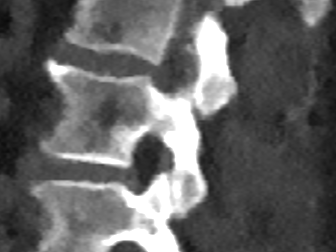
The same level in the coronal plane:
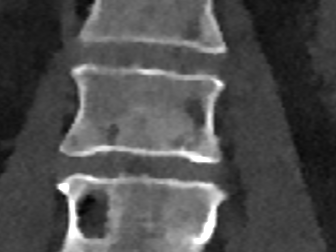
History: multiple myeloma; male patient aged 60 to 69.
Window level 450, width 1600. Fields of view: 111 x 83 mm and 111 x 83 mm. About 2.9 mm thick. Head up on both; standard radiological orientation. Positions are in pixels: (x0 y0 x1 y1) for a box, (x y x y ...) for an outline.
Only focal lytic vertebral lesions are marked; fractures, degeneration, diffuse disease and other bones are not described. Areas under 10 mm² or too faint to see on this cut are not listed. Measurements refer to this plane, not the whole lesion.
Spine CT, one level in sagittal and coronal reformats, monoenergetic 40 keV image; non-contrast, dual-layer spectral CT.
Region: thoracic and lumbar spine.
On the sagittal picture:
10 mm focal lytic lesion, at (93 20 121 41). Focal lytic lesion, 12 mm, at (93 94 123 129).
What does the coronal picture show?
8 mm focal lytic lesion, at (184 19 198 39). Focal lytic lesion, 7 mm, at (107 124 118 145). Focal lytic lesion, 10 mm, at (184 98 204 128). Focal lytic lesion, 15 mm, at (78 195 106 238).
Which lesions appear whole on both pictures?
The lesion at (93 20 121 41) (sagittal) is the one at (184 19 198 39) (coronal): 9 mm front to back, 5 mm side to side, 7 mm tall.
Sagittal (93 94 123 129) matches coronal (184 98 204 128); AP 10 mm, transverse 7 mm, craniocaudal 12 mm.